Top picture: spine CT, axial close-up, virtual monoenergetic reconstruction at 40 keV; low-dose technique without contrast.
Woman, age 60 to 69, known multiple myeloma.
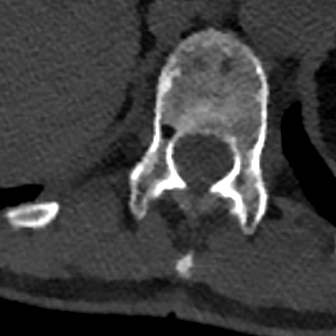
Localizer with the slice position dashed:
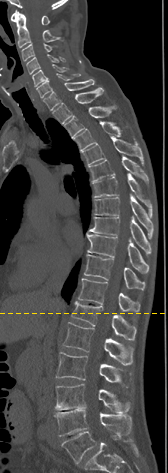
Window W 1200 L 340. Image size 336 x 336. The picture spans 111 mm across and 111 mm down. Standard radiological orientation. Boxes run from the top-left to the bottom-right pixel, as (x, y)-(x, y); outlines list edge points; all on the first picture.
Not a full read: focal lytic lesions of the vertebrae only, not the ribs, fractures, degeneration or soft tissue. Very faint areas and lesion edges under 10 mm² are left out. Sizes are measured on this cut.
Level: T12.
The vertebra's cross-section is at (129, 31)-(268, 231).
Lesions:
[{"label": "focal lytic lesion", "size": "0.5 x 0.5 cm", "location": "(161, 124)-(175, 138)"},
{"label": "focal lytic lesion", "size": "0.7 x 0.4 cm", "location": "(219, 57)-(232, 75)"}]